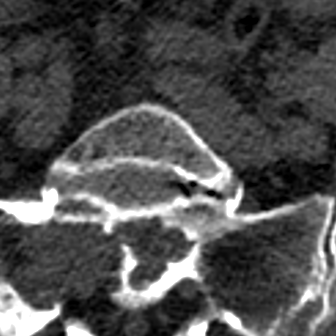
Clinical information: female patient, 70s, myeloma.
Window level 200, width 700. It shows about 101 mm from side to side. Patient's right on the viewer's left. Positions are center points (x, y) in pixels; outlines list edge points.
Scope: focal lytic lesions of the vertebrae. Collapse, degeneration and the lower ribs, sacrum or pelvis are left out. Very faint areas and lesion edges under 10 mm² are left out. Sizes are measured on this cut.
Axial CT slice, enlarged on the vertebra, standard (polyenergetic) image; non-contrast, dual-layer spectral CT.
The slice lies in the lumbar spine.
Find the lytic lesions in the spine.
No lytic lesion was outlined on this cut.